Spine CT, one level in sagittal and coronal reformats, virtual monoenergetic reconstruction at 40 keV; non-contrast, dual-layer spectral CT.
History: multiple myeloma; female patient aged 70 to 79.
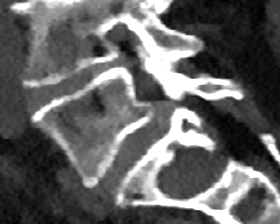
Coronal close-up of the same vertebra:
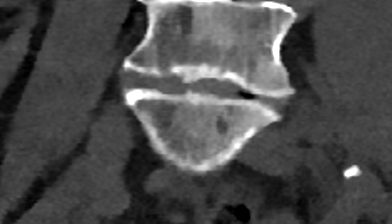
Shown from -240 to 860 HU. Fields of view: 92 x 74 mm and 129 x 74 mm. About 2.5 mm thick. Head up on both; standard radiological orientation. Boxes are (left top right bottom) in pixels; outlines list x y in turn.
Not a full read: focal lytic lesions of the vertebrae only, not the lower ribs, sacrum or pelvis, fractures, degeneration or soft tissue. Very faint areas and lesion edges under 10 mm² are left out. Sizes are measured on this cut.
Lumbar spine.
Centered on L5. Neighbors in view: L4.
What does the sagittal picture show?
[{"label": "focal osteolytic lesion", "size": "8 x 5 mm", "location": "(88 35 106 56)"},
{"label": "focal osteolytic lesion", "size": "7 x 3 mm", "location": "(61 118 79 132)"},
{"label": "focal osteolytic lesion", "size": "6 x 3 mm", "location": "(93 93 103 110)"}]
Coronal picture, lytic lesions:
[{"label": "focal osteolytic lesion", "size": "10 x 5 mm", "location": "(177 5 192 33)"}]